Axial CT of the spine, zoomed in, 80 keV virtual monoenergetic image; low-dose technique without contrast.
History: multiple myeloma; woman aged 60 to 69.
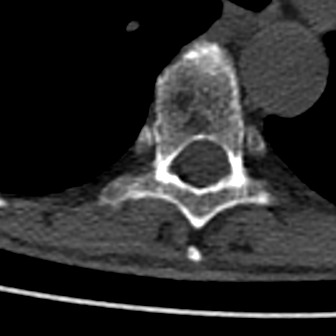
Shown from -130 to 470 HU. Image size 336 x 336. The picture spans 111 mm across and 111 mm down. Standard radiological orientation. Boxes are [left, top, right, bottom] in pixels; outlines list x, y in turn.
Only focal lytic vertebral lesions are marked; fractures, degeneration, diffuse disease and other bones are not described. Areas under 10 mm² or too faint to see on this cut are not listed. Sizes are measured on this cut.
Region: thoracic spine.
This is T6.
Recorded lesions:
7 x 5 mm osteolytic lesion, at [171, 93, 192, 109].
In all, one osteolytic lesion on this image.